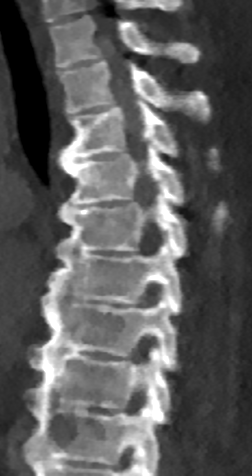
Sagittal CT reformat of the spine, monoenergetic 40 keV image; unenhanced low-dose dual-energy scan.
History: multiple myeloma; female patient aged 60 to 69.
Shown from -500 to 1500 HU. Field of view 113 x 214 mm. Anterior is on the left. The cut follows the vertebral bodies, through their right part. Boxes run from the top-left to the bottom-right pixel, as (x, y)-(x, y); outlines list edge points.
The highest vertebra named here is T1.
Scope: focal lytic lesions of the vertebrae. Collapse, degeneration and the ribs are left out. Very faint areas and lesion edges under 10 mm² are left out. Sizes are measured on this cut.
Levels shown: T1 to T11.
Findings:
[{"label": "lytic lesion", "size": "11 x 5 mm", "location": "(60, 293)-(74, 315)"},
{"label": "lytic lesion", "size": "5 x 3 mm", "location": "(70, 323)-(80, 331)"},
{"label": "lytic lesion", "size": "9 x 4 mm", "location": "(51, 390)-(59, 408)"},
{"label": "lytic lesion", "size": "16 x 13 mm", "location": "seen as 2 separate areas, of which the first was measured, (49, 413)-(77, 446) and (85, 419)-(94, 424)"}]